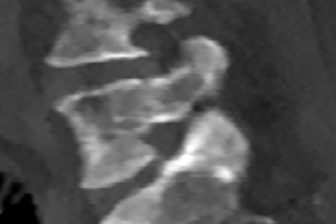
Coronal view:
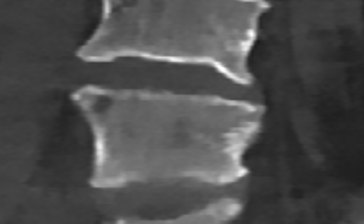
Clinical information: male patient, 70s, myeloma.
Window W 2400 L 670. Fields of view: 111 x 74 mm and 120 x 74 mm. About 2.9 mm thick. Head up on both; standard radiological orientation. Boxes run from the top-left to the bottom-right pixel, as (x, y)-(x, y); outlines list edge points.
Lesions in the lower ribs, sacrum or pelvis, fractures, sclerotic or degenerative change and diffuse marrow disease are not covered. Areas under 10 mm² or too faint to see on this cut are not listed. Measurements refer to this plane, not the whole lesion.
Two enlarged CT reformats of a vertebra, sagittal then coronal, monoenergetic 40 keV image; low-dose technique without contrast.
The pictures show the lumbar spine.
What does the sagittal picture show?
9 x 5 mm lytic lesion, at (78, 97)-(102, 112).
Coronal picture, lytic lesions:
- Partly shown lytic lesion, at (112, 0)-(137, 13).
- 7 x 5 mm lytic lesion, at (94, 97)-(113, 112).
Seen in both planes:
The lesion at (78, 97)-(102, 112) (sagittal) is the one at (94, 97)-(113, 112) (coronal).